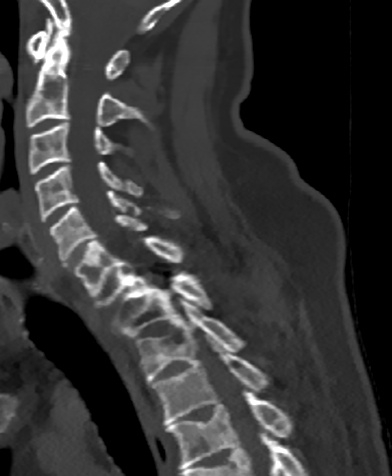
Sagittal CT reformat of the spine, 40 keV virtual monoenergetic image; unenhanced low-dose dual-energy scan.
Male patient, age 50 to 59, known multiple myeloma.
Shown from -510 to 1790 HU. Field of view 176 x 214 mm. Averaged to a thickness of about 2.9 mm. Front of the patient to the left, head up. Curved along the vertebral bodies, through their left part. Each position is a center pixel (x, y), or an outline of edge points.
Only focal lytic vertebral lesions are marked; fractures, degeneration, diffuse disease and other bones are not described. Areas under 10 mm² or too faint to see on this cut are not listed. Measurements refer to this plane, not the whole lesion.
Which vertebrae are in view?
The image shows C1 to T5.
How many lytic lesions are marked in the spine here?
Seven osteolytic lesions.
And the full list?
Osteolytic lesion, 10 x 8 mm, at center (51, 88).
Osteolytic lesion, 6 x 3 mm, at center (41, 145).
Osteolytic lesion, 4 x 3 mm, at center (57, 187).
Osteolytic lesion, 18 x 9 mm, seen as 4 separate areas, of which the first was measured, center (165, 333), center (95, 267), center (108, 287) and center (146, 317).
Osteolytic lesion, 7 x 4 mm, at center (147, 347).
Osteolytic lesion, 11 x 7 mm, at center (198, 446).
Osteolytic lesion, 5 x 3 mm, at center (221, 425).